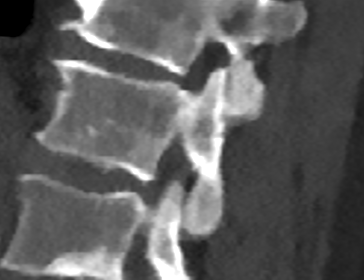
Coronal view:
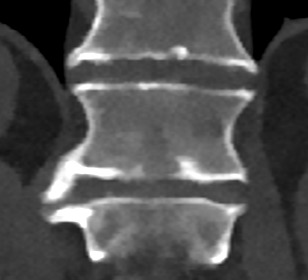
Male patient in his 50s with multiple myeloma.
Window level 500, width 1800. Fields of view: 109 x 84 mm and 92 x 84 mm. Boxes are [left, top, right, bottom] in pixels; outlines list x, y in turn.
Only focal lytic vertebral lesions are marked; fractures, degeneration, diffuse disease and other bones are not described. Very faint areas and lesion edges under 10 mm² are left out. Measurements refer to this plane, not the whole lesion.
Sagittal and coronal CT close-ups of one vertebra, 40 keV virtual monoenergetic image; unenhanced low-dose dual-energy scan.
The pictures show the thoracic and lumbar spine.
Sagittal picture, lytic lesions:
8 by 5 mm focal osteolytic lesion, at [222, 11, 244, 32].
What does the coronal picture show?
No lytic lesion was outlined on this cut.